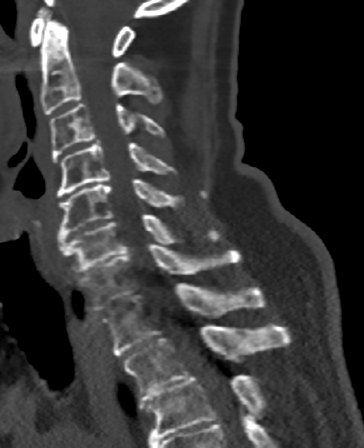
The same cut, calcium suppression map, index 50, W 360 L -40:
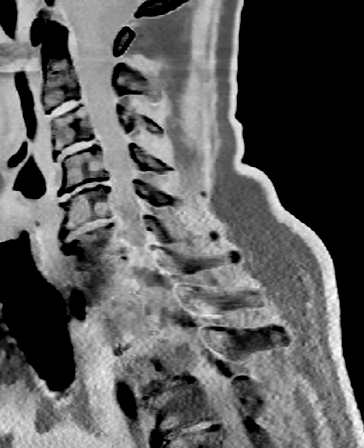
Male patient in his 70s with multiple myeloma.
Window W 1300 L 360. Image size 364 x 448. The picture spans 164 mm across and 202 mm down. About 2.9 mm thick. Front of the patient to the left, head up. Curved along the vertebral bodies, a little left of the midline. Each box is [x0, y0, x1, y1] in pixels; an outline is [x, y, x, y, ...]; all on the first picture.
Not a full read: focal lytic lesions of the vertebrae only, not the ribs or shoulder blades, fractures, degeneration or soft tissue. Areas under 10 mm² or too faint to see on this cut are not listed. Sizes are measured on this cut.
Top picture: sagittal reconstruction of a spine CT, standard (polyenergetic) image; low-dose technique without contrast.
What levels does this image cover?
The image shows C1 to T4.
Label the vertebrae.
C1: [30, 10, 135, 56]
C2: [40, 20, 161, 114]
C3: [51, 104, 163, 159]
C4: [58, 143, 174, 196]
C5: [58, 179, 180, 242]
C6: [60, 214, 219, 270]
C7: [79, 244, 239, 310]
T1: [103, 283, 265, 355]
T2: [125, 324, 289, 401]
T3: [142, 375, 261, 443]
T4: [151, 415, 276, 447]
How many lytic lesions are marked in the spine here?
Eleven focal osteolytic lesions.
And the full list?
Focal osteolytic lesion, 0.7 x 0.5 cm, at [49, 74, 60, 85].
Focal osteolytic lesion, 0.4 x 0.3 cm, at [77, 109, 85, 116].
Focal osteolytic lesion, 1.0 x 0.6 cm, seen as 2 separate areas, of which the first was measured, [68, 162, 80, 182] and [88, 161, 102, 175]; about 10 HU inside.
Focal osteolytic lesion, 1.7 x 0.9 cm, at [68, 195, 89, 228]; about 50 HU inside.
Focal osteolytic lesion, 0.6 x 0.6 cm, at [94, 203, 106, 216].
Focal osteolytic lesion, 0.5 x 0.3 cm, at [97, 276, 104, 284].
Focal osteolytic lesion, 0.7 x 0.4 cm, at [114, 272, 126, 284].
Focal osteolytic lesion, 0.5 x 0.3 cm, seen as 2 separate areas, of which the first was measured, [116, 311, 126, 319] and [127, 302, 134, 309].
Focal osteolytic lesion, 0.5 x 0.4 cm, at [123, 332, 132, 341].
Focal osteolytic lesion, 0.6 x 0.4 cm, at [162, 417, 174, 427].
Focal osteolytic lesion, partly visible, at [175, 437, 187, 447].